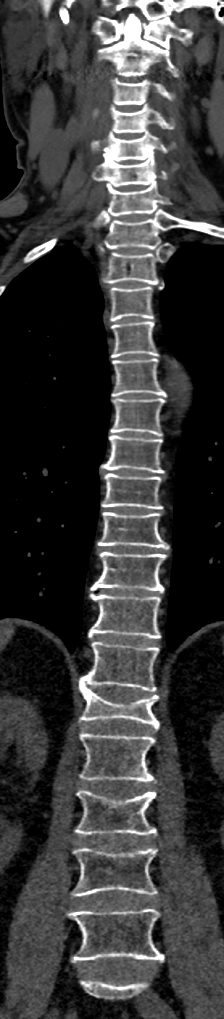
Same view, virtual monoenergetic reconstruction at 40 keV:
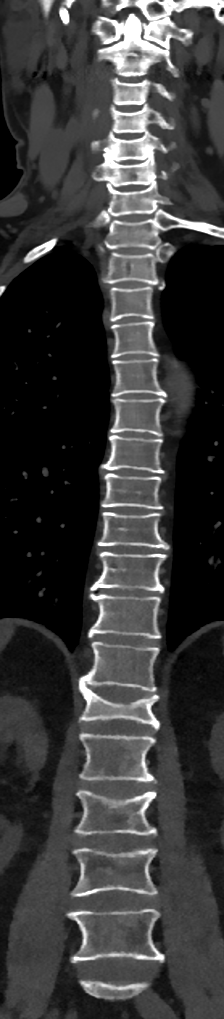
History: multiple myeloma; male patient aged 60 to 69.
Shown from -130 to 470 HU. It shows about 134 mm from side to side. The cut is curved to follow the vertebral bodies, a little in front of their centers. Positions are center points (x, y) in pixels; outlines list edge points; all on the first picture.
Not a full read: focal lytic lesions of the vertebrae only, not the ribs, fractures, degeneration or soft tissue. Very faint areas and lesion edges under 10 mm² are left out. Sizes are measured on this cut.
Top picture: spine CT, coronal reformat, standard (polyenergetic) image; low-dose, no contrast.
The image shows C1 to L5.
Recorded lesions:
6 mm lytic lesion, at center (136, 52). 7 mm lytic lesion, at center (117, 207). Lytic lesion, 6 mm, at center (147, 227). 7 mm lytic lesion, at center (128, 268). Lytic lesion, 5 mm, at center (113, 563). Lytic lesion, 10 mm, at center (119, 818).
Total: six lytic lesions. Largest: 10 mm.